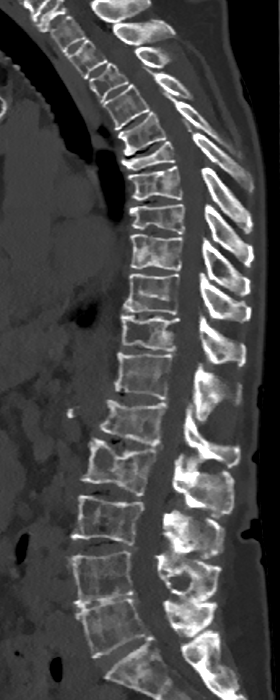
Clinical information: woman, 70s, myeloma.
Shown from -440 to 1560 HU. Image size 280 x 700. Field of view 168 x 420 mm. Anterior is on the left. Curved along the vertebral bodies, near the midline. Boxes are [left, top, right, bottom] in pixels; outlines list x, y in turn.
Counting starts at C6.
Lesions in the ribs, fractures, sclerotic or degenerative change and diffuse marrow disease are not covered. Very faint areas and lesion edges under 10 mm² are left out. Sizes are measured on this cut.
Spine CT, sagittal reformat, 40 keV virtual monoenergetic image; unenhanced low-dose dual-energy scan.
The image shows C6 to L5.
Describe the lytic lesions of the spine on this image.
[{"label": "lytic lesion", "size": "partly visible", "location": "[31, 0, 42, 9]"},
{"label": "lytic lesion", "size": "0.5 x 0.3 cm", "location": "[80, 65, 86, 72]"},
{"label": "lytic lesion", "size": "1.2 x 0.9 cm", "location": "[94, 76, 108, 94]"},
{"label": "lytic lesion", "size": "1.4 x 0.8 cm", "location": "[107, 101, 126, 120]"},
{"label": "lytic lesion", "size": "0.9 x 0.4 cm", "location": "[129, 90, 139, 103]"},
{"label": "lytic lesion", "size": "0.6 x 0.5 cm", "location": "[130, 135, 137, 142]"},
{"label": "lytic lesion", "size": "0.9 x 0.7 cm", "location": "[149, 125, 160, 139]"},
{"label": "lytic lesion", "size": "0.5 x 0.3 cm", "location": "seen as 2 separate areas, of which the first was measured, [156, 182, 161, 189] and [140, 186, 145, 191]"},
{"label": "lytic lesion", "size": "1.2 x 0.6 cm", "location": "[140, 211, 158, 221]"},
{"label": "lytic lesion", "size": "0.6 x 0.3 cm", "location": "[165, 209, 170, 218]"},
{"label": "lytic lesion", "size": "1.9 x 0.6 cm", "location": "seen as 2 separate areas, of which the first was measured, [167, 277, 178, 308] and [133, 279, 145, 299]"},
{"label": "lytic lesion", "size": "1.7 x 1.2 cm", "location": "[127, 322, 153, 341]"},
{"label": "lytic lesion", "size": "1.0 x 0.6 cm", "location": "seen as 2 separate areas, of which the first was measured, [143, 420, 152, 435] and [110, 418, 115, 427]"},
{"label": "lytic lesion", "size": "2.1 x 1.2 cm", "location": "seen as 3 separate areas, of which the first was measured, [94, 448, 116, 479], [125, 459, 132, 468] and [140, 456, 147, 462]"},
{"label": "lytic lesion", "size": "1.8 x 1.0 cm", "location": "seen as 3 separate areas, of which the first was measured, [83, 518, 112, 534], [83, 501, 99, 516] and [122, 513, 131, 532]"},
{"label": "lytic lesion", "size": "2.4 x 1.2 cm", "location": "seen as 2 separate areas, of which the first was measured, outline [124, 563, 123, 574, 127, 580, 127, 584, 123, 583, 119, 587, 115, 588, 109, 594, 100, 594, 98, 580, 101, 576, 109, 576, 114, 578, 119, 577, 120, 573, 116, 568, 121, 567] and [78, 559, 90, 595]"},
{"label": "lytic lesion", "size": "1.4 x 1.1 cm", "location": "[169, 572, 191, 589]"},
{"label": "lytic lesion", "size": "1.5 x 0.8 cm", "location": "seen as 2 separate areas, of which the first was measured, [91, 634, 113, 648] and [88, 610, 96, 620]"},
{"label": "lytic lesion", "size": "0.9 x 0.4 cm", "location": "[127, 605, 133, 619]"}]